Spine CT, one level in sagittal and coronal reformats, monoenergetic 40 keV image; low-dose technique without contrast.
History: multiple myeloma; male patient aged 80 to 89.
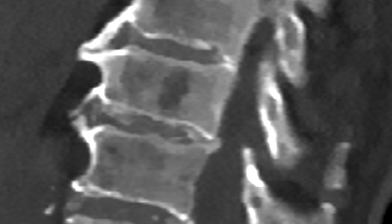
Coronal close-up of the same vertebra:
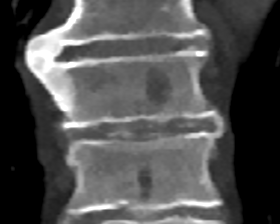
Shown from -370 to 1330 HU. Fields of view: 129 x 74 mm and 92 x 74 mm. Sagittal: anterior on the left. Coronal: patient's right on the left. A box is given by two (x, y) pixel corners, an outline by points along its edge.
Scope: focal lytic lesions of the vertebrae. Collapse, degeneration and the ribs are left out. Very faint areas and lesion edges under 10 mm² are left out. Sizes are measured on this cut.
Thoracic spine.
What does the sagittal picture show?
15 x 9 mm focal osteolytic lesion, at (158, 72)-(189, 109).
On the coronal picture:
Focal osteolytic lesion, 13 x 9 mm, at (146, 67)-(172, 104).
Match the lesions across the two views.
Sagittal (158, 72)-(189, 109) matches coronal (146, 67)-(172, 104); AP 10 mm, transverse 9 mm, craniocaudal 12 mm.